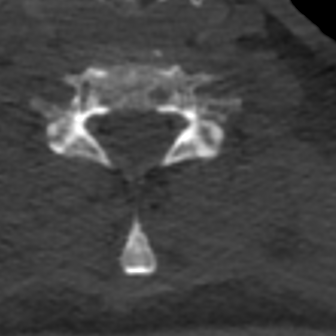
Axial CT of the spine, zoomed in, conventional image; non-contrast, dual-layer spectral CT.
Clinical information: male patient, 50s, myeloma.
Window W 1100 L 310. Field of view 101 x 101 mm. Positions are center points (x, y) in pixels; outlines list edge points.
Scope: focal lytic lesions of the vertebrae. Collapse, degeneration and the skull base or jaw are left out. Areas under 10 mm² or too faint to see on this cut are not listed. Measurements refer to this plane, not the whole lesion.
Region: cervical spine.
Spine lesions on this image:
Lytic lesion, 7 x 3 mm, at center (85, 92). Lytic lesion, 6 x 5 mm, at center (160, 95).
Total: two lytic lesions.